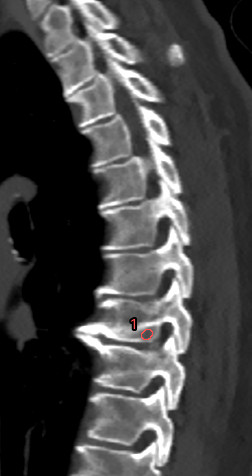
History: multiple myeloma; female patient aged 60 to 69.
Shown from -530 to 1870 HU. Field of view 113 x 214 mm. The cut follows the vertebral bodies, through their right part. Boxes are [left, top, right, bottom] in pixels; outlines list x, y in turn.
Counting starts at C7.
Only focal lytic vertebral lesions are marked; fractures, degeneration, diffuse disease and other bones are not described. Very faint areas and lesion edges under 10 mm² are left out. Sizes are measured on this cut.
Sagittal reconstruction of a spine CT, monoenergetic 40 keV image; low-dose, no contrast.
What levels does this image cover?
Levels shown: C7 to T11.
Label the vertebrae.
C7: [25, 0, 49, 18]
T1: [42, 0, 118, 56]
T2: [53, 23, 184, 94]
T3: [70, 62, 160, 126]
T4: [83, 106, 169, 165]
T5: [96, 140, 182, 207]
T6: [104, 183, 188, 250]
T7: [99, 229, 193, 297]
T8: [79, 280, 191, 352]
T9: [79, 334, 184, 408]
T10: [87, 388, 173, 465]
T11: [75, 443, 160, 475]
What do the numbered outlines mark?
1. Focal osteolytic lesion, 5 x 3 mm, at [142, 330, 151, 338].